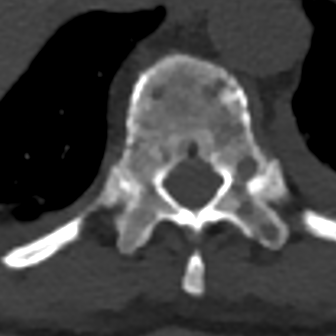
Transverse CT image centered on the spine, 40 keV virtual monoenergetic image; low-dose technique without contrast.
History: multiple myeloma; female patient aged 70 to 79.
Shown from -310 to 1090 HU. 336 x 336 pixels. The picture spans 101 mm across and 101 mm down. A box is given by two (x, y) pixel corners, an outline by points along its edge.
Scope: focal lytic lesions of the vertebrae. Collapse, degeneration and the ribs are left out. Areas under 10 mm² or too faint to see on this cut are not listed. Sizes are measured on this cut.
Thoracic spine.
Vertebra: (117, 55)-(288, 252).
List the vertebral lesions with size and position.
5 x 4 mm focal osteolytic lesion, at (152, 87)-(164, 99).
8 x 4 mm focal osteolytic lesion, at (201, 79)-(226, 98).
7 x 4 mm focal osteolytic lesion, at (221, 123)-(242, 135).
8 x 6 mm focal osteolytic lesion, at (237, 156)-(256, 181).